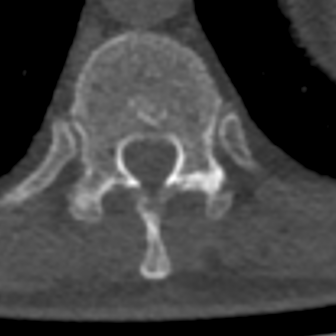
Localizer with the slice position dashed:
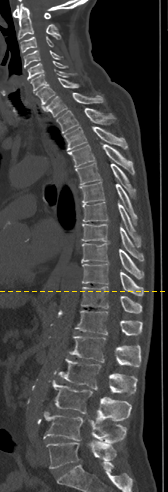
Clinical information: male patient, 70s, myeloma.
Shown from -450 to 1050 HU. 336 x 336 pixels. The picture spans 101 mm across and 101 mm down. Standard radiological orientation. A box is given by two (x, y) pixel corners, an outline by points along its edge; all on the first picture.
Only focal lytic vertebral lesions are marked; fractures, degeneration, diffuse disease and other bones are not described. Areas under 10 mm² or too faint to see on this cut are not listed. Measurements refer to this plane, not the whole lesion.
First image: transverse CT image centered on the spine, conventional reconstruction; low-dose, no contrast.
The slice cuts parts of T10 and T11.
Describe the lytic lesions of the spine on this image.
No focal lytic lesion is marked on this image.